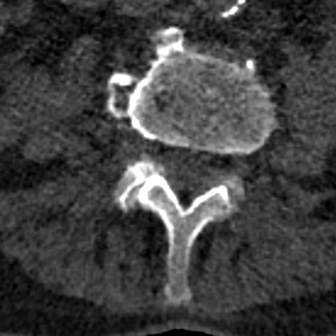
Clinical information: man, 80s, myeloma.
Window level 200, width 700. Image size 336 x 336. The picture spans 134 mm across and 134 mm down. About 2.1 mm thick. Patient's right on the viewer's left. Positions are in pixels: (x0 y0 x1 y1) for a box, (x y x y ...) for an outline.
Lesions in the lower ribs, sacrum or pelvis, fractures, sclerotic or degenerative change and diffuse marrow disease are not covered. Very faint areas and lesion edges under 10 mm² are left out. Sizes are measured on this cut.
Transverse CT image centered on the spine, conventional image; low-dose, no contrast.
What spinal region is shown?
The slice lies in the lumbar spine.
Vertebra: (108 29 275 302).
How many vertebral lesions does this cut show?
One focal lytic lesion.
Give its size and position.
9 x 7 mm focal lytic lesion, at (154 90 173 111).